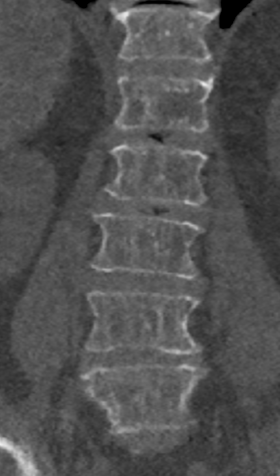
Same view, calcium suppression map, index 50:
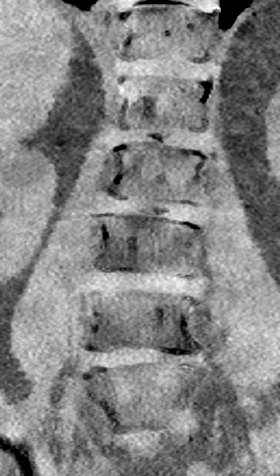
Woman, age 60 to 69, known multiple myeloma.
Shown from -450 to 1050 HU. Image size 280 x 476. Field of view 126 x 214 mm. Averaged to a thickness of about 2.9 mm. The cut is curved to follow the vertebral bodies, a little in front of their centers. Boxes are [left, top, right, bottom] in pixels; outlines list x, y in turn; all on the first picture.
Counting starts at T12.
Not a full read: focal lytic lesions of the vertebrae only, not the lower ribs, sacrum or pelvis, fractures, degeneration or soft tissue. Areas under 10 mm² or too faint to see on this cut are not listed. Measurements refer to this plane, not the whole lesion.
Top picture: coronal CT reformat of the spine, standard (polyenergetic) image; low-dose technique without contrast.
Levels shown: T12 to L5.
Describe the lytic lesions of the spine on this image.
Osteolytic lesion, 22 by 15 mm, seen as 2 separate areas, of which the first was measured, [157, 89, 201, 122] and [124, 81, 143, 124]; mean about 10 HU. Osteolytic lesion, 21 by 16 mm, seen as 3 separate areas, of which the first was measured, [163, 158, 199, 198], [141, 150, 160, 183] and [122, 152, 132, 167]; mean about 30 HU. 9 by 7 mm osteolytic lesion, at [107, 219, 122, 235]. Osteolytic lesion, 22 by 16 mm, seen as 2 separate areas, of which the first was measured, outline [163, 225, 169, 226, 164, 239, 168, 244, 172, 238, 173, 225, 178, 225, 181, 228, 188, 228, 192, 232, 191, 237, 183, 242, 185, 249, 182, 254, 182, 262, 177, 271, 168, 271, 167, 266, 173, 252, 170, 247, 164, 247, 157, 239, 157, 230, 164, 230, 165, 227] and [135, 232, 153, 255]; mean about 30 HU. Osteolytic lesion, 18 by 6 mm, seen as 3 separate areas, of which the first was measured, outline [144, 298, 151, 302, 151, 308, 156, 314, 155, 335, 146, 332, 150, 331, 152, 328, 142, 311, 144, 304, 140, 299], [163, 317, 175, 332] and [133, 319, 143, 333]; mean about 50 HU. Osteolytic lesion, 10 by 9 mm, at [114, 384, 136, 403]; mean about 50 HU. Osteolytic lesion, 11 by 9 mm, at [159, 374, 179, 397]; mean about 70 HU.
Summary: seven osteolytic lesions.